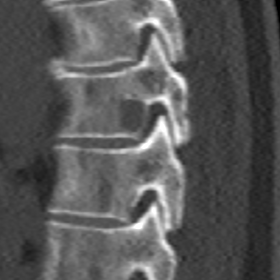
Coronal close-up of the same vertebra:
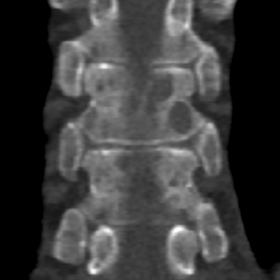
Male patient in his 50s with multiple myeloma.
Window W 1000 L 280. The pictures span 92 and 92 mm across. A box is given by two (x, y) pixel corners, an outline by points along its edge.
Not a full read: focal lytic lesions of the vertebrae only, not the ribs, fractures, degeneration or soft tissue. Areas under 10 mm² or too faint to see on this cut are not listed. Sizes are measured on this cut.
Spine CT, one level in sagittal and coronal reformats, 80 keV virtual monoenergetic image; unenhanced low-dose dual-energy scan.
The pictures show the thoracic spine.
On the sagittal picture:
- 1.0 x 0.7 cm focal lytic lesion, at (121, 100)-(142, 131).
- 0.5 x 0.3 cm focal lytic lesion, at (140, 70)-(151, 82).
- 0.8 x 0.3 cm focal lytic lesion, at (101, 183)-(111, 206).
- Partly shown focal lytic lesion, at (59, 264)-(66, 279).
- Partly shown focal lytic lesion, at (90, 267)-(100, 279).
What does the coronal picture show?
- 0.9 x 0.5 cm focal lytic lesion, at (155, 74)-(171, 97).
- 1.0 x 0.7 cm focal lytic lesion, at (169, 102)-(190, 133).
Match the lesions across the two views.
Sagittal (121, 100)-(142, 131) matches coronal (169, 102)-(190, 133); AP 7 mm, transverse 7 mm, craniocaudal 10 mm.